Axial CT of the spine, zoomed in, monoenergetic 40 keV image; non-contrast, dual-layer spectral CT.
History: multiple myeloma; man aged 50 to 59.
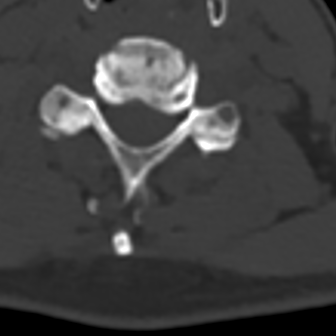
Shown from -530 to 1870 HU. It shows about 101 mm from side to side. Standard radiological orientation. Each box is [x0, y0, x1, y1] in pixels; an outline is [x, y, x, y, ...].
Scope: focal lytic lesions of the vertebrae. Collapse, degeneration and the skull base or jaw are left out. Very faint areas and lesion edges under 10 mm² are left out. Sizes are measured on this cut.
Cervical spine.
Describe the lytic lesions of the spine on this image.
[{"label": "osteolytic lesion", "size": "0.5 x 0.3 cm", "location": "[220, 107, 231, 121]"}]